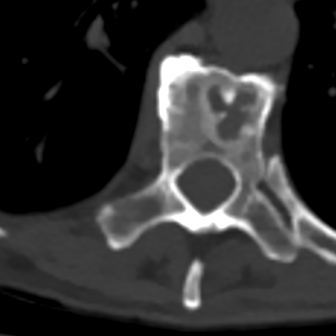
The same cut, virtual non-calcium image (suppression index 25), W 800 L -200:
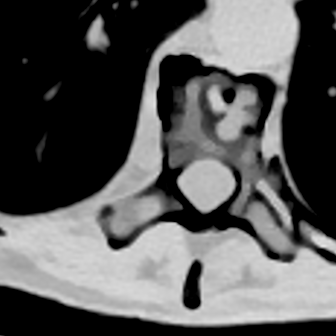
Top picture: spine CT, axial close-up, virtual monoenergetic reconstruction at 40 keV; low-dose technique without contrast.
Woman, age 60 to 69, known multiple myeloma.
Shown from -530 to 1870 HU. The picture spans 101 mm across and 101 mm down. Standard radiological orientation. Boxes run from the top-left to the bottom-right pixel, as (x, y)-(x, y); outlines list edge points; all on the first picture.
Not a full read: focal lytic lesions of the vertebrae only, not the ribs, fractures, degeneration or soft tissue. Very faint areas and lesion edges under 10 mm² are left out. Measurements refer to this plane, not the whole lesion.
Thoracic spine.
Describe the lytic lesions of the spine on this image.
[{"label": "osteolytic lesion", "size": "1.7 x 1.4 cm", "location": "outline (215, 86) (220, 89) (220, 97) (225, 105) (231, 105) (239, 91) (255, 95) (251, 104) (243, 106) (246, 120) (241, 123) (233, 139) (222, 139) (218, 135) (218, 124) (227, 113) (224, 110) (214, 110) (207, 98) (207, 94)"}]